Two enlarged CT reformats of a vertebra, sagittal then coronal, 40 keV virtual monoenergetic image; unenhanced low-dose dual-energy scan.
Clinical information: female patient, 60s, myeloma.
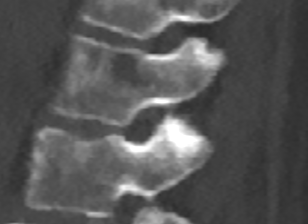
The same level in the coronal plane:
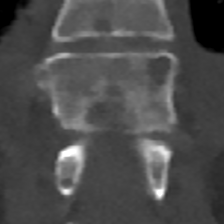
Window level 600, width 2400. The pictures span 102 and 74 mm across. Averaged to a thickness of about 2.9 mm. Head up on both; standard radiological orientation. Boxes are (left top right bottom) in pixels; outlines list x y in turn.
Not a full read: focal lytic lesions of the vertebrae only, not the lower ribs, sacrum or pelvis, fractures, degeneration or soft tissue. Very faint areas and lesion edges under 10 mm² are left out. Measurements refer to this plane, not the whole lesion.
Region: thoracic and lumbar spine.
The pictures are centered on T12. Neighbors in view: T11, L1 and L2.
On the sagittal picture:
Focal osteolytic lesion, 15 x 9 mm, at (110 54 147 86).
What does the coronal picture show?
4 x 3 mm focal osteolytic lesion, at (96 20 107 29). 10 x 7 mm focal osteolytic lesion, at (147 57 169 84).
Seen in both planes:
Sagittal (110 54 147 86) matches coronal (147 57 169 84); AP 12 mm, transverse 7 mm, craniocaudal 11 mm.